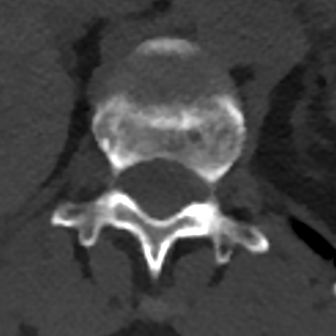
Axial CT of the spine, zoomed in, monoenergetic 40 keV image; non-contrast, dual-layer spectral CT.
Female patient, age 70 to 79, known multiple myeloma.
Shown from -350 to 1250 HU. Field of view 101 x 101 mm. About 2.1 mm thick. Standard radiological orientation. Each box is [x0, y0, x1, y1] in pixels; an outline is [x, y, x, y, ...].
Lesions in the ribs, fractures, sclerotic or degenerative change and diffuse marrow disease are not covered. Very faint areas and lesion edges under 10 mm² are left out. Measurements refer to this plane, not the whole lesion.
The slice lies in the thoracic spine.
The slice passes through T12.
Vertebra: [52, 97, 267, 272].
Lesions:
No focal lytic lesion is marked on this image.